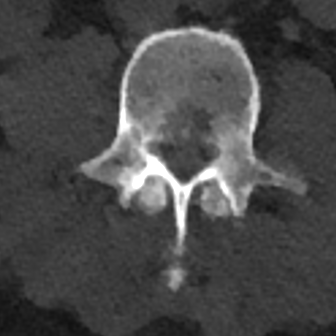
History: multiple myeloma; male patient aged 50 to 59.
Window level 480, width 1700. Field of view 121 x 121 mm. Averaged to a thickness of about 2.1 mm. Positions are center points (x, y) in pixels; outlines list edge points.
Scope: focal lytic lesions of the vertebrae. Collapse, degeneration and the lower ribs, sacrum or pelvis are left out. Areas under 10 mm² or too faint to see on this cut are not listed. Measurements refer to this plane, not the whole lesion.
Axial CT of the spine, zoomed in, monoenergetic 40 keV image; non-contrast, dual-layer spectral CT.
Lumbar spine.
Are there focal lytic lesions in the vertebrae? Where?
| Label | Size on this cut | Position |
|---|---|---|
| osteolytic lesion | 9 by 7 mm | outline (200, 109) (211, 115) (207, 130) (198, 130) (193, 122) (193, 111) |